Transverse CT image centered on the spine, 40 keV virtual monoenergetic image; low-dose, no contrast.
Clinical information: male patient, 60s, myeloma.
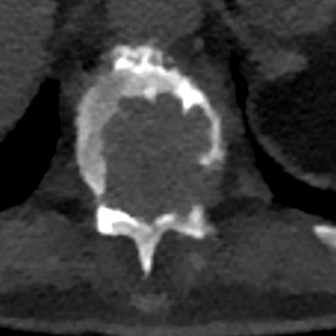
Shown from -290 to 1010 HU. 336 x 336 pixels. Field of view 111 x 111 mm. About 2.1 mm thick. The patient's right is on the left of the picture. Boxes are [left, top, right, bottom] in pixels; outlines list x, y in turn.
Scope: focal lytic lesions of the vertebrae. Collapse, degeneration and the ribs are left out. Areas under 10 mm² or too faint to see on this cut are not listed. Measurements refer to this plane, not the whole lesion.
Region: thoracic spine.
Vertebra: [76, 46, 223, 272].
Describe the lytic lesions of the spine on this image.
Osteolytic lesion, 38 by 28 mm, outline [161, 93, 179, 100, 182, 115, 202, 108, 208, 117, 209, 146, 197, 151, 192, 161, 202, 167, 205, 177, 188, 181, 169, 169, 133, 166, 110, 174, 100, 152, 100, 133, 109, 118, 121, 112, 118, 100, 137, 97, 152, 104].